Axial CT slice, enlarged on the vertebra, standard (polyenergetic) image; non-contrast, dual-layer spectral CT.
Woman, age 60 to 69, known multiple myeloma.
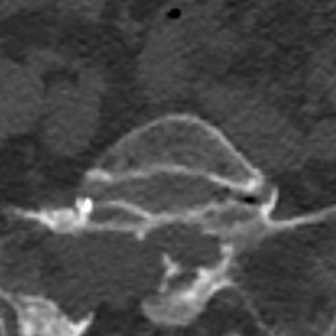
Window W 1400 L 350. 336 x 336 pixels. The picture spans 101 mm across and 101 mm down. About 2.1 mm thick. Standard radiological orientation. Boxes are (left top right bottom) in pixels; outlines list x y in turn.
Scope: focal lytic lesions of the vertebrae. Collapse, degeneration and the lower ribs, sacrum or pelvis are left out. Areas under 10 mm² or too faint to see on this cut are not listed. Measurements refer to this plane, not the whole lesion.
The slice lies in the lumbar spine.
The slice passes through L5.
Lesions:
- 7 x 3 mm focal osteolytic lesion, at (168 133 189 145).